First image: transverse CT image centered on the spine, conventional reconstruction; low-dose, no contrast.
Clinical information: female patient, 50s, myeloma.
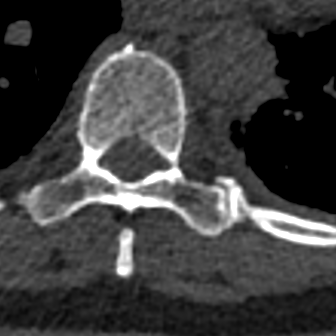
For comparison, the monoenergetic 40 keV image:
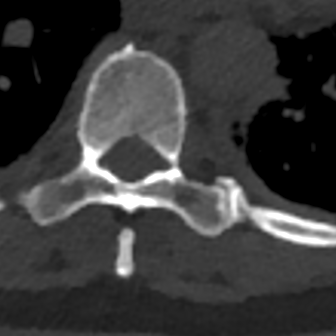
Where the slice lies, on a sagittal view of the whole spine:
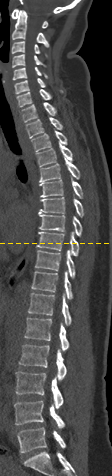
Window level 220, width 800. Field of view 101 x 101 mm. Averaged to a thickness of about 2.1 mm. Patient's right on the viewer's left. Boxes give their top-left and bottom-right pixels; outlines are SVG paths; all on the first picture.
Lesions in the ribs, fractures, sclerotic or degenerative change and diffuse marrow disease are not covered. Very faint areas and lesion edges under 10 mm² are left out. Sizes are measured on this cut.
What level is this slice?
The slice cuts parts of T8 and T9.
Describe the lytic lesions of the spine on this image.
No focal lytic lesion is marked on this image.